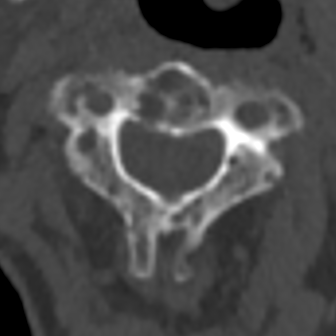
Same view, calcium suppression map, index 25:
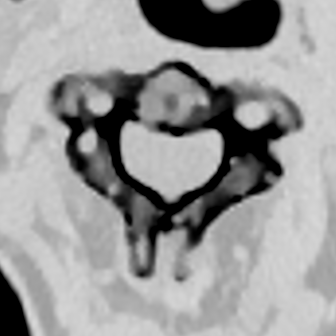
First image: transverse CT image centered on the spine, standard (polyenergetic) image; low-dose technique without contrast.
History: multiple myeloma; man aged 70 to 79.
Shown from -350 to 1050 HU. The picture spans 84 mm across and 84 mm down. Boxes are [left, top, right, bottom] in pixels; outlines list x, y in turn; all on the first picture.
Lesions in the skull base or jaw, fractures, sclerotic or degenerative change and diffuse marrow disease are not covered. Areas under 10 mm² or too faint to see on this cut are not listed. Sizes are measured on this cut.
The slice passes through C2.
C2 lies at [46, 62, 303, 280].
Recorded lesions:
Focal lytic lesion, 18 x 12 mm, outline [170, 70, 176, 70, 196, 86, 209, 99, 209, 105, 195, 102, 190, 107, 189, 115, 182, 116, 179, 114, 179, 96, 161, 90, 158, 95, 162, 103, 161, 116, 156, 120, 143, 118, 140, 114, 140, 95, 151, 92, 156, 79].